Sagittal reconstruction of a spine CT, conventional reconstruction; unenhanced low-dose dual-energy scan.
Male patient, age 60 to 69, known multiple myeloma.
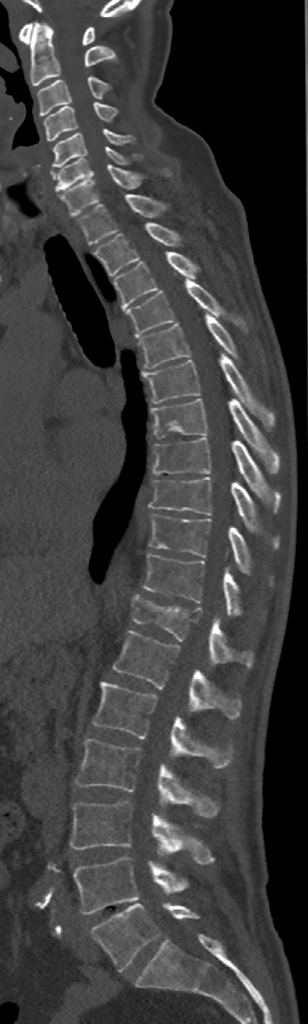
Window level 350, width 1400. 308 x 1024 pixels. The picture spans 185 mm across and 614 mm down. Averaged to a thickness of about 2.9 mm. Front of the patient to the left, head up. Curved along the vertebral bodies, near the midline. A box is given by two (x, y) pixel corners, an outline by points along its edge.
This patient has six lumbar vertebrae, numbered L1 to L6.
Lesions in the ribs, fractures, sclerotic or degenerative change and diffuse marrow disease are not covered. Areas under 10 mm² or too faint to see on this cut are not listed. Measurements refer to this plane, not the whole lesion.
Levels shown: C1 to L6.
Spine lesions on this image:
Focal lytic lesion, 10 x 5 mm, at (59, 146)-(69, 161). 10 x 7 mm focal lytic lesion, at (69, 192)-(82, 207). 7 x 5 mm focal lytic lesion, at (165, 444)-(174, 452).
Total: three focal lytic lesions.